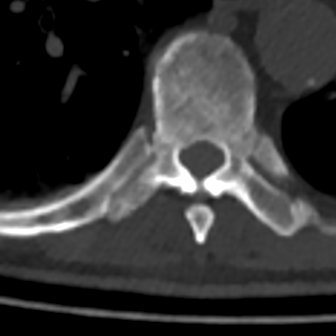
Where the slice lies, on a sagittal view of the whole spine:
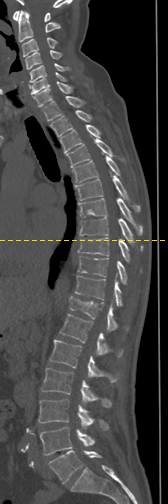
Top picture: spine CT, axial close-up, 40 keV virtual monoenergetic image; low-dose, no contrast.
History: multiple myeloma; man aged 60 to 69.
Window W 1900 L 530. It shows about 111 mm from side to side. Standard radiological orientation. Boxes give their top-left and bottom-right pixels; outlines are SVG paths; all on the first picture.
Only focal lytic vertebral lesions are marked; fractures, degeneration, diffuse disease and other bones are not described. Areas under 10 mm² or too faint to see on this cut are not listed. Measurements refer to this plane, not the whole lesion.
The slice cuts parts of T8 and T9.
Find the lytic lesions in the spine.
No lytic lesion is recorded on this cut.